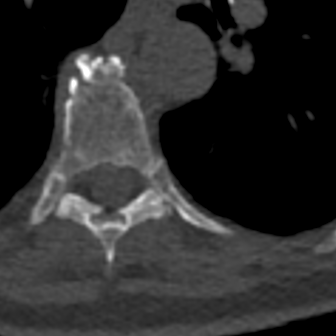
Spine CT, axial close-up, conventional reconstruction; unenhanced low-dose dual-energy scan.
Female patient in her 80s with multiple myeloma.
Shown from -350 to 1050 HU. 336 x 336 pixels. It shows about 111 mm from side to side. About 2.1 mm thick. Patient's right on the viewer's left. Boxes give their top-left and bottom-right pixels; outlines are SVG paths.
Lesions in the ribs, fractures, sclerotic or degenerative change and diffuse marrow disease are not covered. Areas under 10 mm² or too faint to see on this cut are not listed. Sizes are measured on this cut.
Thoracic spine.
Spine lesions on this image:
No lytic lesion was outlined on this cut.